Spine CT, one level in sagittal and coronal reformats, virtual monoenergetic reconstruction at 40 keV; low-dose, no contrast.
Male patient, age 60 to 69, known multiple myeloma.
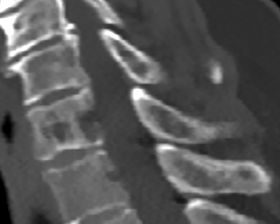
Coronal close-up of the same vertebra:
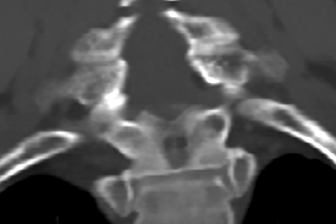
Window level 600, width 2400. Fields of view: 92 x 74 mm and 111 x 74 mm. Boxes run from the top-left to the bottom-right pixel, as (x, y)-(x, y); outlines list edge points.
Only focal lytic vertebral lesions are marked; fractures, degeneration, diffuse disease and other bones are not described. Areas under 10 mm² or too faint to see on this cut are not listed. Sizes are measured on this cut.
Region: cervical and thoracic spine.
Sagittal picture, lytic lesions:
Focal osteolytic lesion, 6 x 3 mm, at (54, 124)-(64, 141). Focal osteolytic lesion, 10 x 6 mm, at (77, 111)-(99, 141).
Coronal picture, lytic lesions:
Focal osteolytic lesion, 11 x 6 mm, at (168, 137)-(187, 168). Focal osteolytic lesion, 5 x 4 mm, at (208, 119)-(221, 130).
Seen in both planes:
The lesion at (77, 111)-(99, 141) (sagittal) is the one at (168, 137)-(187, 168) (coronal): 7 mm front to back, 6 mm side to side, 10 mm tall.